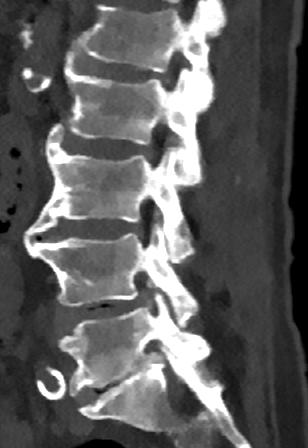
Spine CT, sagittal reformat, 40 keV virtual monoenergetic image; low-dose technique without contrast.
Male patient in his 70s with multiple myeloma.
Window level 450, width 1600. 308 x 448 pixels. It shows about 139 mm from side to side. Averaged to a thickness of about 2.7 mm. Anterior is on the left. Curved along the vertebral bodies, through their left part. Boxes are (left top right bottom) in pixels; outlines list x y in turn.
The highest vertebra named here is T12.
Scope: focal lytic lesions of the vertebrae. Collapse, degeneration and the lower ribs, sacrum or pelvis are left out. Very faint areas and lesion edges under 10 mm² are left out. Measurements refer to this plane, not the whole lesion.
Vertebrae in view: T12 to L5.
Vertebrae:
T12: (165 0 225 36)
L1: (76 1 212 110)
L2: (66 58 201 185)
L3: (27 128 193 262)
L4: (25 225 197 325)
L5: (60 294 209 391)
Lesions:
No focal lytic lesion is marked on this image.